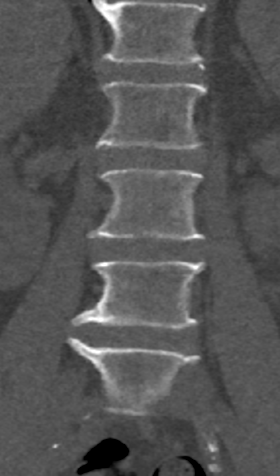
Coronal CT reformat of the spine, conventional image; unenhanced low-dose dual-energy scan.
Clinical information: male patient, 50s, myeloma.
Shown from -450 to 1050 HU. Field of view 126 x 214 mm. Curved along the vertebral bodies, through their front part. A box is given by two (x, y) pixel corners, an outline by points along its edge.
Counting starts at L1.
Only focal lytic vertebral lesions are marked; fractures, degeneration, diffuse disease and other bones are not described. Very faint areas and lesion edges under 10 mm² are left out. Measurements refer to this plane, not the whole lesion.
The image shows L1 to L5.
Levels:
L1: (92, 0)-(204, 66); L2: (96, 82)-(206, 148); L3: (90, 168)-(202, 240); L4: (72, 261)-(204, 328); L5: (68, 338)-(198, 415)
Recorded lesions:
Focal osteolytic lesion, 1.4 x 0.8 cm, outline (165, 113) (167, 113) (169, 123) (173, 127) (167, 134) (167, 140) (155, 140) (153, 130) (156, 129) (156, 125) (160, 123) (161, 119) (163, 121) (166, 120). Focal osteolytic lesion, 1.5 x 0.9 cm, at (119, 356)-(142, 382).
Summary: two focal osteolytic lesions.